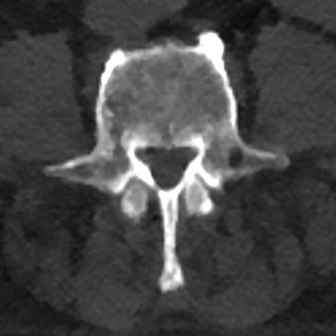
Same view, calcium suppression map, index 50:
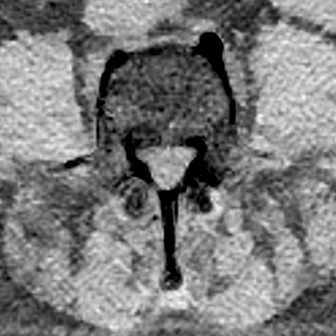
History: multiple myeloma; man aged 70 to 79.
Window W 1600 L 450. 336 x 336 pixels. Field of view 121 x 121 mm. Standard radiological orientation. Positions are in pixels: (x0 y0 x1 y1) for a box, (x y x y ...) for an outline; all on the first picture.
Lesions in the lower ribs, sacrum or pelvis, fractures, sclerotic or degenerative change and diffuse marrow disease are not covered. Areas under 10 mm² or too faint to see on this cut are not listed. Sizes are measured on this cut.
Top picture: spine CT, axial close-up, 40 keV virtual monoenergetic image; unenhanced low-dose dual-energy scan.
Region: lumbar spine.
Vertebra: (49 33 287 289).
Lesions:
[{"label": "focal osteolytic lesion", "size": "6 x 4 mm", "location": "(229 152 241 165)"}]